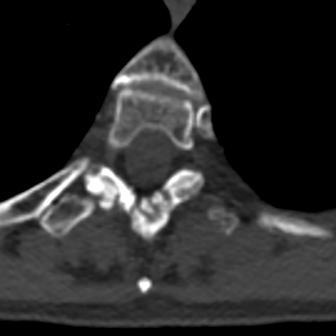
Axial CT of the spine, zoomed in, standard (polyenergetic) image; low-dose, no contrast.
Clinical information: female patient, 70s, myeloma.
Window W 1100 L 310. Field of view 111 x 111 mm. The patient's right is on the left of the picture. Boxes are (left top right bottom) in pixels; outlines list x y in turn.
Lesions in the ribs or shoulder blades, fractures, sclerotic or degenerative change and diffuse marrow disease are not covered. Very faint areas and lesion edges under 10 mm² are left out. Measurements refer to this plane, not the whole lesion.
The slice lies in the thoracic spine.
Levels in the slice: T2, T3 and T4.
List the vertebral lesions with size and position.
Osteolytic lesion, 10 x 7 mm, outline (157 51 170 53 173 56 176 61 174 72 169 70 167 64 162 69 156 65 150 69 147 68 147 58 150 53).
Osteolytic lesion, 5 x 4 mm, at (172 125 183 139).